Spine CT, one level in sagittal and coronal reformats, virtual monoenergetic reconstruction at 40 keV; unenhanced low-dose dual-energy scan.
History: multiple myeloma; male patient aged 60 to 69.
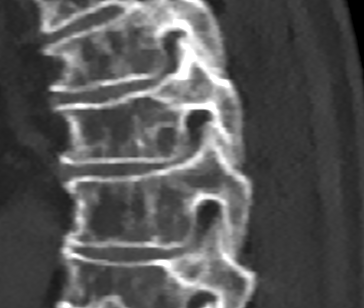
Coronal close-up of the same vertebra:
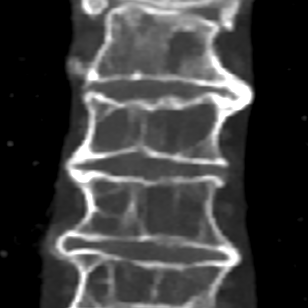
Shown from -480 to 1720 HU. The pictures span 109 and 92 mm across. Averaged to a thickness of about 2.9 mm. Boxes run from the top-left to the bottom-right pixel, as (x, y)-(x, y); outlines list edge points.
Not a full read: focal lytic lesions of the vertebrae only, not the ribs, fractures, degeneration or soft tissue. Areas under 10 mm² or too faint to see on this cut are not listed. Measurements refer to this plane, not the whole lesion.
Thoracic spine.
Centered on T7. Neighbors in view: T5, T6, T8 and T9.
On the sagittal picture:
- Osteolytic lesion, 0.4 x 0.3 cm, at (60, 4)-(71, 16).
- Osteolytic lesion, 1.3 x 0.7 cm, seen as 3 separate areas, of which the first was measured, (82, 39)-(111, 78), (105, 31)-(123, 53) and (128, 26)-(138, 44).
- Osteolytic lesion, 0.7 x 0.6 cm, at (132, 52)-(153, 72).
- Osteolytic lesion, 2.9 x 1.6 cm, seen as 2 separate areas, of which the first was measured, outline (142, 97) (165, 106) (176, 119) (159, 119) (159, 109) (155, 109) (146, 122) (142, 122) (137, 115) (132, 115) (127, 141) (118, 146) (116, 156) (109, 154) (112, 138) (107, 127) (101, 129) (104, 135) (94, 142) (90, 142) (83, 134) (83, 110) (129, 107) (133, 101) and (157, 127)-(176, 154).
- Osteolytic lesion, 2.0 x 1.5 cm, seen as 3 separate areas, of which the first was measured, (89, 186)-(143, 238), (157, 186)-(182, 226) and (125, 226)-(143, 241).
- Osteolytic lesion, partly visible, seen as 2 separate areas, outline (83, 264) (91, 264) (100, 271) (109, 267) (113, 283) (116, 283) (123, 273) (130, 274) (130, 286) (139, 304) (132, 307) (117, 291) (101, 296) (93, 293) (86, 299) (86, 290) (80, 282) (82, 276) (79, 272) and (154, 292)-(176, 307).
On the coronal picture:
- Osteolytic lesion, 0.5 x 0.3 cm, at (141, 15)-(152, 31).
- Osteolytic lesion, 1.3 x 0.9 cm, at (167, 32)-(199, 72).
- Osteolytic lesion, 2.0 x 1.3 cm, seen as 2 separate areas, of which the first was measured, (149, 104)-(214, 151) and (95, 108)-(140, 149).
- Osteolytic lesion, 2.2 x 1.5 cm, seen as 2 separate areas, of which the first was measured, (139, 186)-(205, 237) and (92, 181)-(127, 233).
- Osteolytic lesion, 1.4 x 1.0 cm, seen as 3 separate areas, of which the first was measured, (115, 266)-(153, 301), outline (208, 268) (215, 269) (217, 273) (197, 293) (184, 301) (169, 302) (160, 299) (160, 284) (167, 273) (174, 272) (180, 278) (179, 284) (183, 286) (186, 280) (203, 278) and (86, 266)-(107, 301).